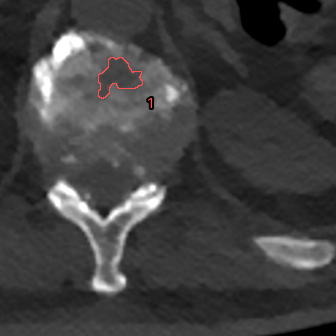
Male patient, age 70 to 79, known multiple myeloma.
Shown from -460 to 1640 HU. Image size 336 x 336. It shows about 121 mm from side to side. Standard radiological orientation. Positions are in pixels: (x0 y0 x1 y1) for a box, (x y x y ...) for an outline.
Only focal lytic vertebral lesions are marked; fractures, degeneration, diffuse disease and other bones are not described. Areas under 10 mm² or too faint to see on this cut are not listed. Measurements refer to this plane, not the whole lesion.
Spine CT, axial close-up, 40 keV virtual monoenergetic image; unenhanced low-dose dual-energy scan.
The slice lies in the thoracic spine.
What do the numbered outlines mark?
1. Focal lytic lesion, 17 mm, outline (111 58 115 60 121 58 132 73 140 72 138 77 141 83 134 87 119 87 116 82 112 82 108 87 108 92 102 97 99 95 101 89 99 75 109 67).